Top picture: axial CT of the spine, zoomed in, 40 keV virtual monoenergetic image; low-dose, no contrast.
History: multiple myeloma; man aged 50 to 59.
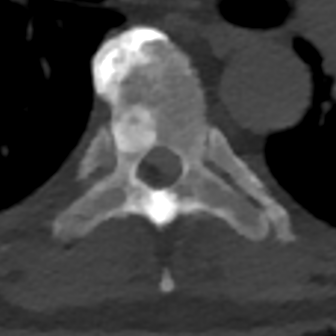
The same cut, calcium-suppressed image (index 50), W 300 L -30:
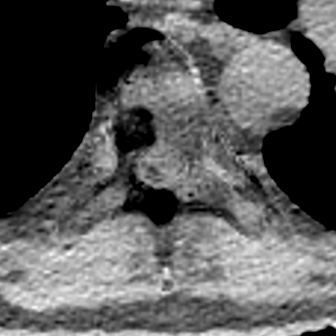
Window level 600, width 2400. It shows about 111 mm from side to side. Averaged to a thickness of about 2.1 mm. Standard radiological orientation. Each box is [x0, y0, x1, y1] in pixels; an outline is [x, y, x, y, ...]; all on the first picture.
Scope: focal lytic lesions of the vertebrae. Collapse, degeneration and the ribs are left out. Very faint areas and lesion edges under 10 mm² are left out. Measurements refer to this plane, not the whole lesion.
Region: thoracic spine.
This is T6.
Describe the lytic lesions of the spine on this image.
No lytic lesion was outlined on this cut.